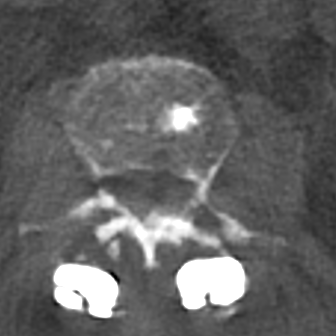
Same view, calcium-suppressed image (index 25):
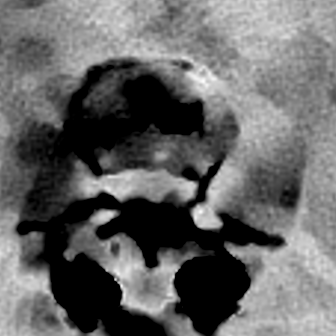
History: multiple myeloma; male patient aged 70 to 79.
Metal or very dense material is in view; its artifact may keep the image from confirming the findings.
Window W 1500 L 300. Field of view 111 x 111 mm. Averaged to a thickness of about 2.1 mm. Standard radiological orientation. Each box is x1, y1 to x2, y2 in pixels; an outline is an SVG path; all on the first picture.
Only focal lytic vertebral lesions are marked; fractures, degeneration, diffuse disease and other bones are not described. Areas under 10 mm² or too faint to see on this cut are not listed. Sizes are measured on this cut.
First image: axial CT of the spine, zoomed in, standard (polyenergetic) image; unenhanced low-dose dual-energy scan.
Region: lumbar spine.
Lesions:
No focal lytic lesion is marked on this image.